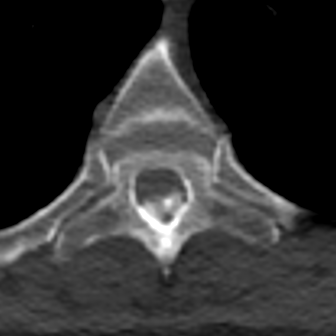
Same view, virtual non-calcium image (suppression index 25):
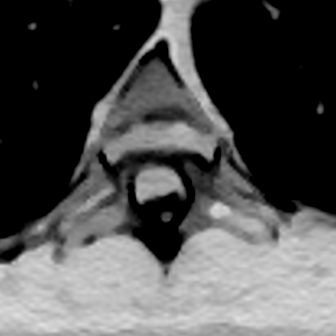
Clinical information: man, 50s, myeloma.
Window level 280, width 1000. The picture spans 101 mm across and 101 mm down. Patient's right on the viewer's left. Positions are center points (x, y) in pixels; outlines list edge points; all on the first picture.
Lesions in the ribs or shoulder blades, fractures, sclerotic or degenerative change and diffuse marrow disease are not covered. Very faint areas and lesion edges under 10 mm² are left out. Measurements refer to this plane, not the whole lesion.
Top picture: axial CT slice, enlarged on the vertebra, virtual monoenergetic reconstruction at 80 keV; low-dose, no contrast.
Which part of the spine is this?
Region: thoracic spine.
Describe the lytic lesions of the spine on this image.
No lytic lesion is recorded on this cut.